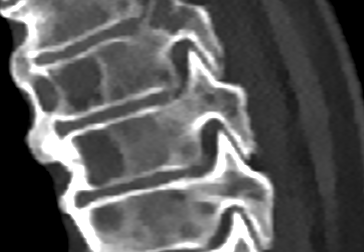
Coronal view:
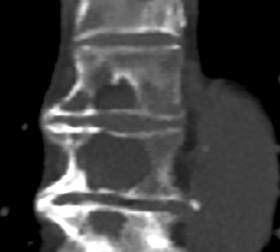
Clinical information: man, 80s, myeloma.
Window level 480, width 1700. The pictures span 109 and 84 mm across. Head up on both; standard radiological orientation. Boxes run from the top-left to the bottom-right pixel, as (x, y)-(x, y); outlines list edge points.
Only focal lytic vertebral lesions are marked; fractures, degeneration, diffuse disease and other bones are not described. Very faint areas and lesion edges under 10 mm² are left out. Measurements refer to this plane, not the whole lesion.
Sagittal and coronal CT close-ups of one vertebra, 40 keV virtual monoenergetic image; unenhanced low-dose dual-energy scan.
Thoracic spine.
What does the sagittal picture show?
Focal lytic lesion, 10 mm, outline (39, 78) (46, 79) (54, 87) (54, 105) (50, 110) (43, 107) (35, 90) (35, 82). Focal lytic lesion, 16 mm, outline (84, 58) (92, 58) (99, 68) (99, 100) (89, 102) (84, 109) (75, 110) (68, 99) (68, 91) (57, 77) (69, 64). 6 mm focal lytic lesion, at (153, 70)-(171, 80). 17 mm focal lytic lesion, outline (91, 132) (104, 133) (122, 155) (122, 170) (119, 175) (100, 184) (88, 182) (87, 166) (78, 144) (79, 136). 9 mm focal lytic lesion, outline (104, 206) (115, 206) (119, 211) (122, 217) (116, 228) (103, 229) (97, 223) (94, 213).
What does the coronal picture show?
Focal lytic lesion, 22 mm, outline (98, 67) (107, 68) (113, 85) (121, 79) (130, 84) (137, 97) (135, 107) (97, 108) (89, 103) (81, 110) (64, 108) (81, 91) (89, 96) (93, 94) (89, 77). 6 mm focal lytic lesion, at (159, 55)-(176, 72). 23 mm focal lytic lesion, outline (102, 132) (141, 140) (150, 159) (149, 174) (130, 188) (91, 187) (86, 181) (86, 171) (76, 161) (76, 151). 11 mm focal lytic lesion, outline (94, 211) (115, 211) (121, 214) (124, 217) (124, 224) (120, 234) (117, 237) (99, 234) (89, 223) (89, 215).
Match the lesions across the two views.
Sagittal (57, 58)-(99, 110) matches coronal (64, 67)-(137, 110); AP 13 mm, transverse 22 mm, craniocaudal 16 mm.
Sagittal (78, 132)-(122, 184) matches coronal (76, 132)-(150, 190); AP 13 mm, transverse 22 mm, craniocaudal 18 mm.
Sagittal (94, 206)-(122, 229) matches coronal (89, 211)-(124, 237); AP 8 mm, transverse 11 mm, craniocaudal 8 mm.